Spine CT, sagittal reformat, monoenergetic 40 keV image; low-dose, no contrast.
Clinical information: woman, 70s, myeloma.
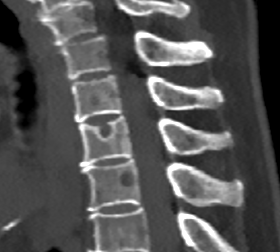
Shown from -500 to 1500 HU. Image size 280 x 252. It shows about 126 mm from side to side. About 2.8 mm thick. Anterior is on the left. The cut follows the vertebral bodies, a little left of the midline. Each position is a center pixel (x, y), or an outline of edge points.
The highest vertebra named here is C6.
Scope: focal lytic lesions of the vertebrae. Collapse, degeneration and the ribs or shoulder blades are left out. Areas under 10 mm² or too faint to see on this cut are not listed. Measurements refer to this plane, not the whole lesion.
The image shows C6 to T5.
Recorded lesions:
6 x 4 mm focal lytic lesion, at center (83, 12). Focal lytic lesion, 7 x 5 mm, at center (125, 178).
Total: two focal lytic lesions.